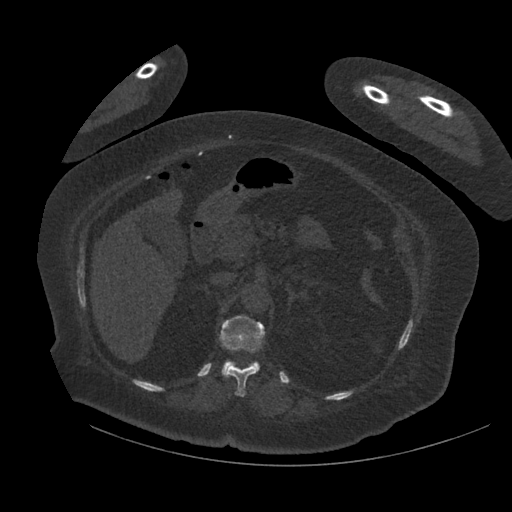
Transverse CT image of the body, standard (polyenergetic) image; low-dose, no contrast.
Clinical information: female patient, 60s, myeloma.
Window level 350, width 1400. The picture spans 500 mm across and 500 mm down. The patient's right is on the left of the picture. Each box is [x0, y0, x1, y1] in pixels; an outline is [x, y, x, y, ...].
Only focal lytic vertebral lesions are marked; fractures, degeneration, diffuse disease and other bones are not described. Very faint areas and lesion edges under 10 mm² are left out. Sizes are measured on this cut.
Region: thoracic and lumbar spine.
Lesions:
No lytic lesion was outlined on this cut.